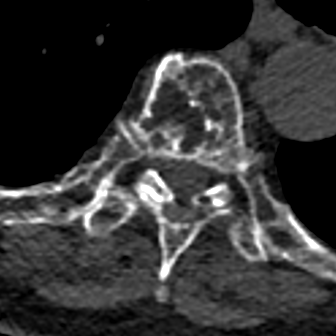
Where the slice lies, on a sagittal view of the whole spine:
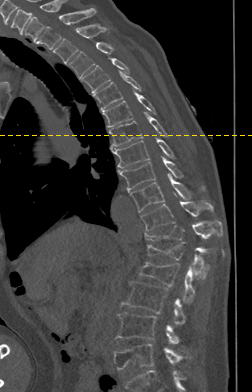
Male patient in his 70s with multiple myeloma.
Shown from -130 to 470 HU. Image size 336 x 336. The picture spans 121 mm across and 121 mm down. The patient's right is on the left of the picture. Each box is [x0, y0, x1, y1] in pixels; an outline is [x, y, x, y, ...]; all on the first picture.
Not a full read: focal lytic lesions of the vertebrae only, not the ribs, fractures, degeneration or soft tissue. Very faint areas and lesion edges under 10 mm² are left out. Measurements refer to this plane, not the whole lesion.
First image: axial CT of the spine, zoomed in, standard (polyenergetic) image; low-dose technique without contrast.
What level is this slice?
Levels in the slice: T7 and T8.
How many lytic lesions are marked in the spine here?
One osteolytic lesion.
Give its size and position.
- 34 mm osteolytic lesion, in 3 parts (size of the first), outline [219, 77, 228, 86, 212, 97, 212, 107, 220, 113, 220, 118, 205, 115, 201, 121, 206, 131, 215, 133, 213, 141, 200, 141, 190, 151, 183, 152, 180, 149, 183, 132, 178, 127, 171, 124, 151, 130, 143, 127, 143, 121, 153, 115, 153, 103, 163, 82, 171, 80, 187, 96, 188, 105, 202, 112, 205, 105, 199, 95, 210, 89], [186, 66, 212, 81] and [151, 134, 166, 146].